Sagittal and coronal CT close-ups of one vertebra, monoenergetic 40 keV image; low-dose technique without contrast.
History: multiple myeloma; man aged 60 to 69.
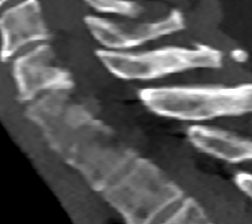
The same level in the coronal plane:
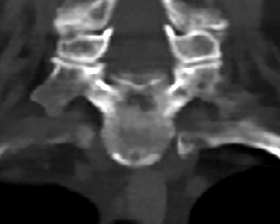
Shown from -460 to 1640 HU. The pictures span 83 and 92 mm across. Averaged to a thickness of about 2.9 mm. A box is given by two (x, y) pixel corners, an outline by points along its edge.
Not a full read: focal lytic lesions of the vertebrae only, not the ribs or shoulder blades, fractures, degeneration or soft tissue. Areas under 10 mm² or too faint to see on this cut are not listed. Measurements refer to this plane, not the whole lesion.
Cervical and thoracic spine.
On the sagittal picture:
- 6 by 4 mm focal osteolytic lesion, at (135, 203)-(148, 217).
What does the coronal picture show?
No lytic lesion was outlined on this cut.